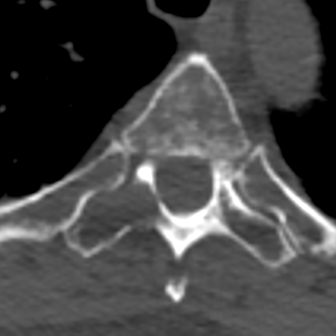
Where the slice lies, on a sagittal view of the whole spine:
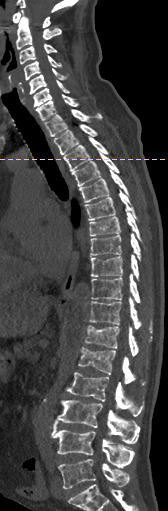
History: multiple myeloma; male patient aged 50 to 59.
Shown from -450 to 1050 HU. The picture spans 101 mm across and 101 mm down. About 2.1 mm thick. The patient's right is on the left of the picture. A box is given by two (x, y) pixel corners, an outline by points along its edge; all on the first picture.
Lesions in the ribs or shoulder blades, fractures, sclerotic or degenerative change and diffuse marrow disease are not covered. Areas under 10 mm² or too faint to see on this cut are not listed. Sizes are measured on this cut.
Top picture: transverse CT image centered on the spine, standard (polyenergetic) image; unenhanced low-dose dual-energy scan.
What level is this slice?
Levels in the slice: T3 and T4.
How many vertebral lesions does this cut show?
One focal lytic lesion.
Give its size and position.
- Focal lytic lesion, 30 x 22 mm, outline (189, 67) (198, 67) (202, 71) (199, 86) (208, 95) (221, 90) (228, 119) (237, 128) (234, 141) (230, 142) (227, 136) (209, 136) (201, 132) (195, 117) (176, 120) (170, 132) (137, 131) (160, 99) (176, 96) (179, 111) (189, 111) (193, 107) (194, 100) (188, 94) (184, 76); about 100 HU inside.